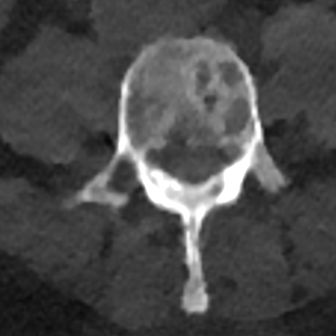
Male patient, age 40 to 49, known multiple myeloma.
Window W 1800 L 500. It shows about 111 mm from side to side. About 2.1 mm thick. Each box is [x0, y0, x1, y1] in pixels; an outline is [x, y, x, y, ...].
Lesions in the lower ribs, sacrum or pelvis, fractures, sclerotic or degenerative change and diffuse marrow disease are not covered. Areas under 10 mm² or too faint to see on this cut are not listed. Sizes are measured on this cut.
Axial CT of the spine, zoomed in, monoenergetic 40 keV image; unenhanced low-dose dual-energy scan.
Lumbar spine.
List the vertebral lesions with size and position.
Osteolytic lesion, 10 by 6 mm, at [110, 161, 129, 192]. 8 by 7 mm osteolytic lesion, at [165, 122, 189, 145]. Osteolytic lesion, 9 by 4 mm, seen as 2 separate areas, of which the first was measured, [197, 63, 209, 88] and [204, 95, 215, 112]. Osteolytic lesion, 14 by 7 mm, seen as 2 separate areas, of which the first was measured, [225, 98, 250, 135] and [219, 63, 242, 85].
In all, four osteolytic lesions on this image. Largest: 14 by 7 mm.